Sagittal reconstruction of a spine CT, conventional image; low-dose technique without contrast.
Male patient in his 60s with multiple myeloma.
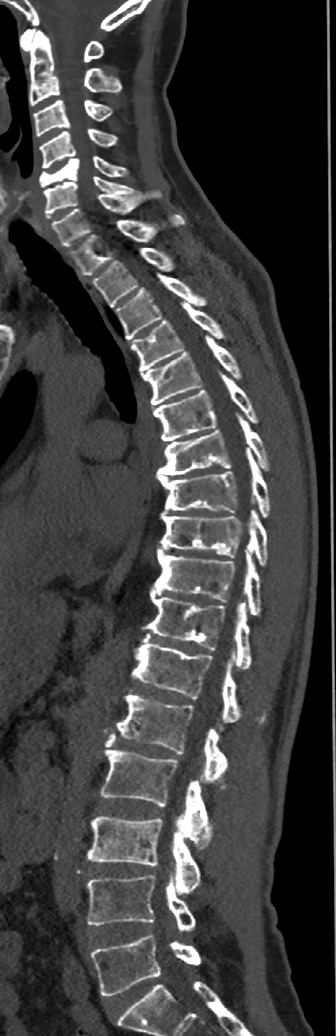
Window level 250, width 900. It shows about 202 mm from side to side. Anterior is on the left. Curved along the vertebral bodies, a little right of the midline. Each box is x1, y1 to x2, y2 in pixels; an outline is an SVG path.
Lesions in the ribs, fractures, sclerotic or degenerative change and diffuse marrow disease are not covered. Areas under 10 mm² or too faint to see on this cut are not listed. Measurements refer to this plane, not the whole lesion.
Vertebrae in view: C1 to L5.
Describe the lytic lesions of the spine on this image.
11 x 6 mm focal osteolytic lesion, at x1=93 y1=242 x2=105 y2=255. Focal osteolytic lesion, 4 x 3 mm, at x1=186 y1=486 x2=191 y2=492. 8 x 6 mm focal osteolytic lesion, at x1=179 y1=535 x2=191 y2=544. 5 x 3 mm focal osteolytic lesion, at x1=200 y1=523 x2=205 y2=530. 7 x 6 mm focal osteolytic lesion, at x1=209 y1=582 x2=218 y2=592. Focal osteolytic lesion, 5 x 3 mm, at x1=195 y1=624 x2=199 y2=631. Focal osteolytic lesion, 7 x 3 mm, at x1=140 y1=841 x2=150 y2=846. Focal osteolytic lesion, 7 x 6 mm, at x1=99 y1=959 x2=108 y2=970.
In all, eight focal osteolytic lesions on this image. Largest: 11 x 6 mm.